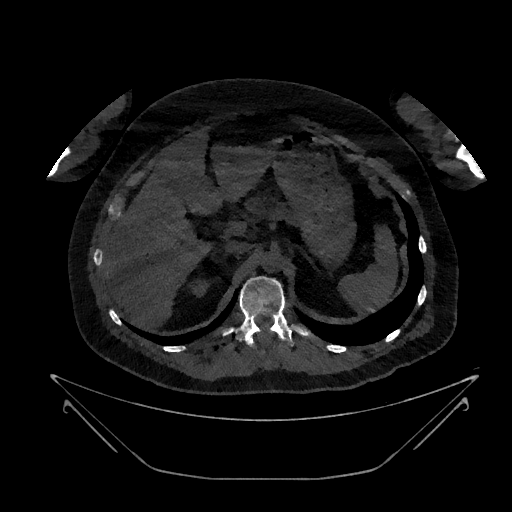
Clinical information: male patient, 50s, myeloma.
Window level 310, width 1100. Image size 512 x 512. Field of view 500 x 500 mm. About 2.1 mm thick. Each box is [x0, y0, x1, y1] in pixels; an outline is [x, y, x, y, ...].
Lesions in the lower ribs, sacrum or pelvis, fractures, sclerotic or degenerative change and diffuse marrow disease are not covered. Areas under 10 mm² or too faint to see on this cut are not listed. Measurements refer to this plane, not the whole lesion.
Axial CT slice of the trunk, virtual monoenergetic reconstruction at 40 keV; non-contrast, dual-layer spectral CT.
Lumbar spine.
Lesions:
- Osteolytic lesion, 16 x 10 mm, at [263, 303, 278, 312].